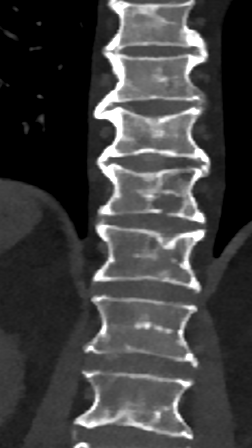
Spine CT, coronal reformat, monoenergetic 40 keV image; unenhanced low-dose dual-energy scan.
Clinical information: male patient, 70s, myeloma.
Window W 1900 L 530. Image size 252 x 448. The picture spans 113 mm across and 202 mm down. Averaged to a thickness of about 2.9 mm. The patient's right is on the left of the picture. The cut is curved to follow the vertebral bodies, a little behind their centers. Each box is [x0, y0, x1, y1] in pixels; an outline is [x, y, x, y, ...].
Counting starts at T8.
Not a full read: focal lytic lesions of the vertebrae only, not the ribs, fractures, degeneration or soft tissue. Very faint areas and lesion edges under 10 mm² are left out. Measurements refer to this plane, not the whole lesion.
Levels shown: T8 to L2.
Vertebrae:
T8: [107, 1, 203, 49]; T9: [97, 52, 205, 110]; T10: [95, 108, 207, 162]; T11: [100, 163, 207, 221]; T12: [93, 224, 203, 290]; L1: [85, 296, 196, 364]; L2: [74, 371, 191, 437]
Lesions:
| Label | Size on this cut | Position |
|---|---|---|
| focal lytic lesion | 14 mm | [152, 195, 181, 212] |